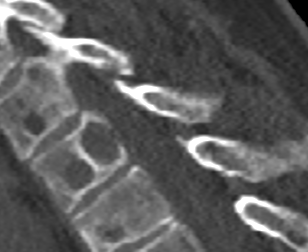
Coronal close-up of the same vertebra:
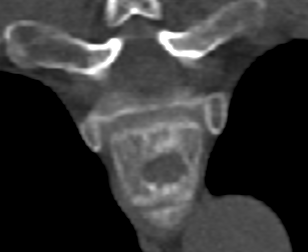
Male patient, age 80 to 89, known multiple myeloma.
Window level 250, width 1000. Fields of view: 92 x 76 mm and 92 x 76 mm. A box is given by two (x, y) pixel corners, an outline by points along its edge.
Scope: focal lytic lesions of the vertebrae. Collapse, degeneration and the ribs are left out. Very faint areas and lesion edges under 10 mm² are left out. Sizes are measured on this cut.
Sagittal and coronal CT close-ups of one vertebra, standard (polyenergetic) image; unenhanced low-dose dual-energy scan.
The pictures show the thoracic spine.
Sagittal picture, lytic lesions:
Focal osteolytic lesion, 8 x 6 mm, outline (30, 110) (45, 120) (44, 128) (36, 134) (23, 124).
Focal osteolytic lesion, 9 x 8 mm, outline (74, 160) (83, 161) (90, 167) (92, 174) (88, 183) (75, 190) (66, 181) (64, 172).
Focal osteolytic lesion, 13 x 9 mm, outline (89, 123) (99, 123) (116, 137) (117, 155) (114, 159) (108, 162) (100, 160) (85, 150) (82, 145) (82, 132).
Focal osteolytic lesion, 8 x 5 mm, outline (105, 225) (119, 227) (123, 232) (122, 236) (114, 242) (102, 237) (98, 230).
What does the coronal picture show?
Focal osteolytic lesion, 14 x 9 mm, outline (175, 152) (188, 168) (186, 172) (171, 183) (148, 181) (144, 177) (143, 166) (146, 163) (156, 157).
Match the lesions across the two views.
Sagittal (64, 160)-(92, 190) matches coronal (143, 152)-(188, 183).